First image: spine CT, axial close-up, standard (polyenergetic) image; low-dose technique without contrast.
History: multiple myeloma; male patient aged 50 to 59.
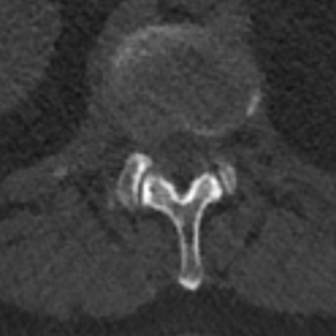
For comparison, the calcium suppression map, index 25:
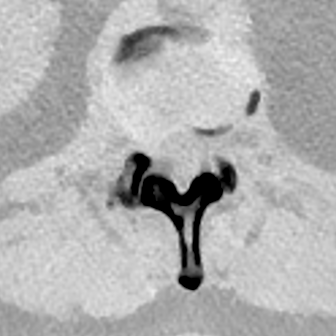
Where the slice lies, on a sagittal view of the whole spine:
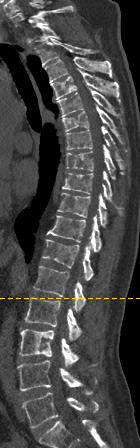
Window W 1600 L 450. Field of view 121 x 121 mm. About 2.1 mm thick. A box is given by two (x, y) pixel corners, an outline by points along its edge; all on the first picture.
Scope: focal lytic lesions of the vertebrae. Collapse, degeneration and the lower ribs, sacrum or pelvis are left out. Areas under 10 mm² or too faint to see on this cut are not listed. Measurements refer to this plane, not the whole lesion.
The slice cuts parts of L1 and L2.
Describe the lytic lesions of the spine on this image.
No focal lytic lesion is marked on this image.